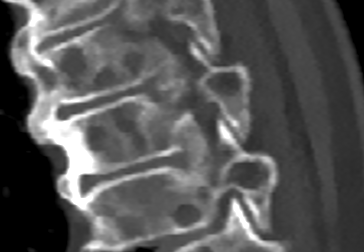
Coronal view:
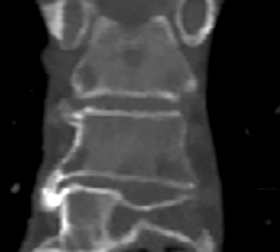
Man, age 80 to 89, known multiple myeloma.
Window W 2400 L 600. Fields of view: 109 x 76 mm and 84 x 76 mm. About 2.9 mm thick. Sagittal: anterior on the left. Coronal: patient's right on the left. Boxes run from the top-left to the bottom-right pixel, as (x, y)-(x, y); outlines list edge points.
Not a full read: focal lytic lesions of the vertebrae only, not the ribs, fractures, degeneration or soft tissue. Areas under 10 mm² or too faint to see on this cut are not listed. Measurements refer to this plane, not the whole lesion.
Sagittal and coronal CT close-ups of one vertebra, virtual monoenergetic reconstruction at 40 keV; non-contrast, dual-layer spectral CT.
The pictures show the thoracic spine.
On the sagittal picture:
- 8 x 4 mm osteolytic lesion, at (35, 66)-(53, 89).
- 12 x 8 mm osteolytic lesion, in 2 parts (size of the first), (61, 48)-(89, 88) and (90, 68)-(115, 89).
- 7 x 5 mm osteolytic lesion, at (126, 52)-(143, 75).
- 8 x 5 mm osteolytic lesion, at (87, 125)-(105, 149).
- 14 x 6 mm osteolytic lesion, outline (119, 108) (125, 109) (134, 117) (138, 133) (144, 140) (142, 148) (137, 148) (132, 138) (116, 124) (113, 111).
- 10 x 6 mm osteolytic lesion, at (116, 216)-(144, 237).
- 8 x 6 mm osteolytic lesion, at (173, 204)-(199, 225).
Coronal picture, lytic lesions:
- 6 x 4 mm osteolytic lesion, at (79, 66)-(94, 87).
- 8 x 6 mm osteolytic lesion, at (122, 44)-(144, 68).
- 6 x 4 mm osteolytic lesion, at (162, 72)-(180, 85).
- 10 x 5 mm osteolytic lesion, outline (82, 147) (88, 153) (81, 168) (63, 172) (63, 165).
- 8 x 6 mm osteolytic lesion, at (155, 155)-(178, 176).
- 28 x 11 mm osteolytic lesion, outline (182, 203) (185, 203) (185, 215) (189, 224) (201, 231) (194, 239) (178, 229) (152, 223) (145, 217) (139, 217) (128, 230) (116, 237) (112, 236) (108, 228) (116, 206) (136, 212) (148, 212).
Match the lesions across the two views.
Sagittal (126, 52)-(143, 75) matches coronal (79, 66)-(94, 87); AP 5 mm, transverse 5 mm, craniocaudal 7 mm.
The lesion at (113, 108)-(144, 149) (sagittal) is the one at (63, 147)-(88, 173) (coronal): 9 mm front to back, 8 mm side to side, 12 mm tall.